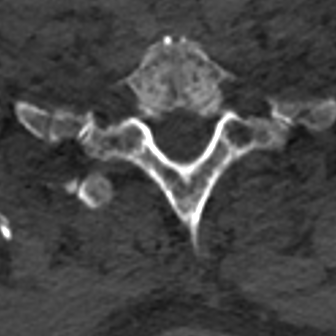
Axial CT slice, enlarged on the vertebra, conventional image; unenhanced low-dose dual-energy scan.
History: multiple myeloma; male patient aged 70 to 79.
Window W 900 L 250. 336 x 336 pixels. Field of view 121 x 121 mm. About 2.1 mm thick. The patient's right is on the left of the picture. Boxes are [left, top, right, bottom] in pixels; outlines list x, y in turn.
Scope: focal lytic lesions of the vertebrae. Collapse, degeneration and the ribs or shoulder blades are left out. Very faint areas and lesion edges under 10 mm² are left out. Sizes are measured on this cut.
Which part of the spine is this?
Region: cervical and thoracic spine.
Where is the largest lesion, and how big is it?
7 x 3 mm focal osteolytic lesion, at [185, 53, 203, 65].